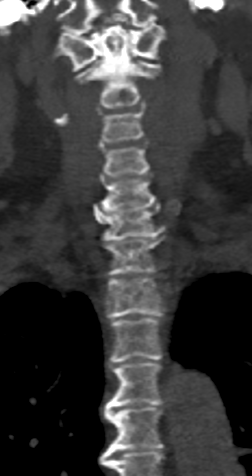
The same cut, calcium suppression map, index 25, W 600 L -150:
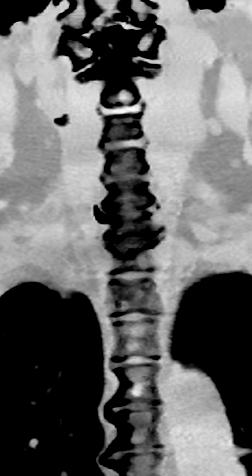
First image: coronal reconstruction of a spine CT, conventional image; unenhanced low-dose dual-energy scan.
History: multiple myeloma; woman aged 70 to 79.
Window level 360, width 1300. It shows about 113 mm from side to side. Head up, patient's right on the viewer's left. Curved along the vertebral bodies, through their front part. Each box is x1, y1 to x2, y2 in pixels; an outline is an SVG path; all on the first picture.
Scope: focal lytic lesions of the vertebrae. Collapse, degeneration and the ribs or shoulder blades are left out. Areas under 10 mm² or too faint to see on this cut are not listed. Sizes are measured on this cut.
Vertebrae in view: C1 to T5.
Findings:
- 6 by 5 mm lytic lesion, at x1=119 y1=89 x2=129 y2=100.
- 9 by 2 mm lytic lesion, at x1=120 y1=195 x2=140 y2=198.
- 8 by 5 mm lytic lesion, at x1=131 y1=383 x2=147 y2=395.